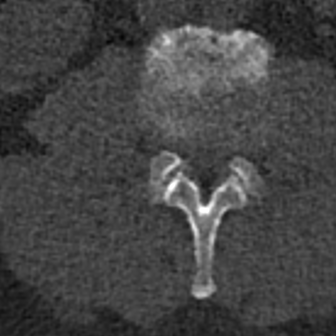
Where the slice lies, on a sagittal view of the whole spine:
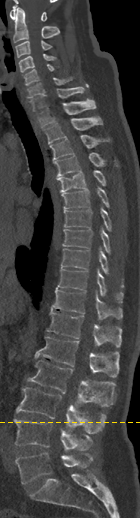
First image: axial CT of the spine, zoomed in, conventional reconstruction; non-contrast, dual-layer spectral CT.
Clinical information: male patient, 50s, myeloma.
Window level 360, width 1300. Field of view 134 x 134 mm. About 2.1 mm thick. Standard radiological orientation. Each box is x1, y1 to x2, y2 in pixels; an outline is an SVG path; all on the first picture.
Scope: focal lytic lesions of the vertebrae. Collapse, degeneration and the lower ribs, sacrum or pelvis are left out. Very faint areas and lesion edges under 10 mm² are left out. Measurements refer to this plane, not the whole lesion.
The slice cuts parts of L3 and L4.
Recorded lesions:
No focal lytic lesion is marked on this image.